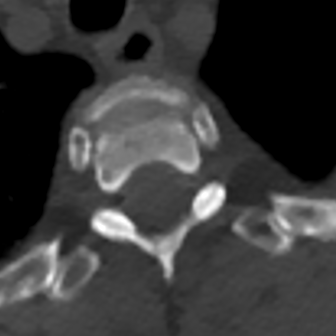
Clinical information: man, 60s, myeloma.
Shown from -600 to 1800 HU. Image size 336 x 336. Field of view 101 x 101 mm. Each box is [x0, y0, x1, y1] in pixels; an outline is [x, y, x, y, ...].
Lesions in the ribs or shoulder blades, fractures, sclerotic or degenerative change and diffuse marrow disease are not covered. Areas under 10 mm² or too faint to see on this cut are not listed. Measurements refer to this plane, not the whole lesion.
Axial CT slice, enlarged on the vertebra, 40 keV virtual monoenergetic image; non-contrast, dual-layer spectral CT.
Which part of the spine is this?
The slice lies in the thoracic spine.
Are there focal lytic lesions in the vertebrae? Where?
No lytic lesion was outlined on this cut.